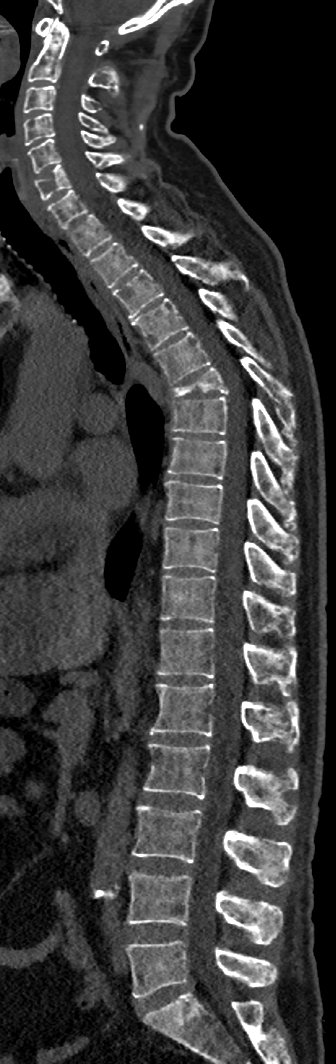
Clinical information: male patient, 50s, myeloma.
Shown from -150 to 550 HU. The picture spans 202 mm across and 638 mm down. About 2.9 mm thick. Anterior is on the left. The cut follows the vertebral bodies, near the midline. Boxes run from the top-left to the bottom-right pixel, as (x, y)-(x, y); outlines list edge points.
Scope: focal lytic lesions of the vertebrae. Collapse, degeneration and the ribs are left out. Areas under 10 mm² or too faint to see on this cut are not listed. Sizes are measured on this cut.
Sagittal CT reformat of the spine, standard (polyenergetic) image; low-dose technique without contrast.
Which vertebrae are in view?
The image shows C1 to L5.
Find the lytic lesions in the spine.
Osteolytic lesion, 7 x 5 mm, at (37, 58)-(46, 67).
Osteolytic lesion, 7 x 3 mm, at (52, 62)-(56, 73).
Osteolytic lesion, 12 x 5 mm, at (26, 91)-(36, 108).
Osteolytic lesion, 13 x 5 mm, at (27, 118)-(35, 139).
Osteolytic lesion, 7 x 4 mm, at (36, 157)-(43, 166).
Osteolytic lesion, 12 x 10 mm, at (39, 174)-(56, 192); attenuation near 70 HU.
Osteolytic lesion, 8 x 4 mm, at (57, 210)-(66, 221).
Osteolytic lesion, 7 x 4 mm, at (75, 202)-(81, 212).
Osteolytic lesion, 10 x 8 mm, at (119, 286)-(134, 300); attenuation near 70 HU.
Osteolytic lesion, 6 x 3 mm, at (138, 275)-(146, 280).
Osteolytic lesion, 7 x 6 mm, at (147, 335)-(157, 344).
Osteolytic lesion, 5 x 3 mm, at (165, 303)-(170, 309).
Osteolytic lesion, 6 x 4 mm, at (189, 338)-(195, 345).
Osteolytic lesion, 12 x 7 mm, at (192, 403)-(204, 422); attenuation near 100 HU.
Osteolytic lesion, 5 x 3 mm, at (215, 465)-(220, 473).
Osteolytic lesion, 8 x 4 mm, at (204, 659)-(210, 672).
Osteolytic lesion, 6 x 3 mm, at (161, 719)-(166, 727).
Osteolytic lesion, 8 x 5 mm, at (153, 748)-(161, 760).
Osteolytic lesion, 12 x 5 mm, at (193, 753)-(205, 769).
Osteolytic lesion, 9 x 7 mm, at (283, 791)-(295, 804); attenuation near 50 HU.
Osteolytic lesion, 9 x 7 mm, at (171, 903)-(184, 915); attenuation near 30 HU.
Osteolytic lesion, 8 x 4 mm, at (137, 974)-(144, 985).